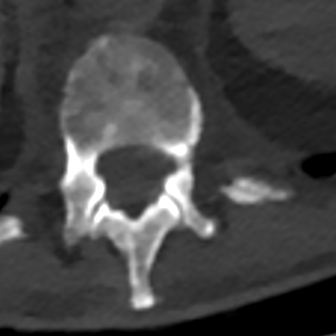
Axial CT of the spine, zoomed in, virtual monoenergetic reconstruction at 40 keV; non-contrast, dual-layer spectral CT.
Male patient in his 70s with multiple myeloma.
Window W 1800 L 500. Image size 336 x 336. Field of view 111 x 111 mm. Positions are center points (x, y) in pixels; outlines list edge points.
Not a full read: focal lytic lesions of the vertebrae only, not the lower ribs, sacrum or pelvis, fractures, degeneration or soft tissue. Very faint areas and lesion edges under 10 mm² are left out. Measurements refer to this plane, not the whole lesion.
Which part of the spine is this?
Thoracic and lumbar spine.
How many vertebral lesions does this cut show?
Two focal lytic lesions.
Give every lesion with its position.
Focal lytic lesion, 8 by 5 mm, at center (114, 76).
Focal lytic lesion, 7 by 4 mm, at center (140, 81).